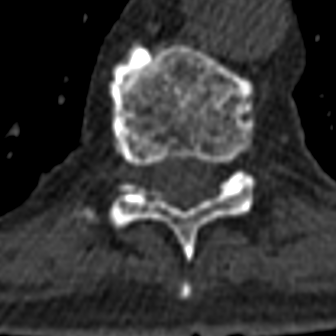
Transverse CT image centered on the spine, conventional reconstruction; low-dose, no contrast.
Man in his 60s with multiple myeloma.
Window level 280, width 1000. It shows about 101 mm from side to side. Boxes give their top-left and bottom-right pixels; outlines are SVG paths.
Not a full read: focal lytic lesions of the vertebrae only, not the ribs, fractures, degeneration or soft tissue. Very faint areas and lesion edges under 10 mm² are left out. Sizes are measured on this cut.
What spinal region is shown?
Region: thoracic spine.
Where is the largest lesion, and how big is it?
Focal osteolytic lesion, 9 x 5 mm, at x1=171 y1=62 x2=199 y2=82.
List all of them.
Focal osteolytic lesion, 9 x 5 mm, at x1=171 y1=62 x2=199 y2=82.
Focal osteolytic lesion, 4 x 3 mm, at x1=201 y1=141 x2=212 y2=152.